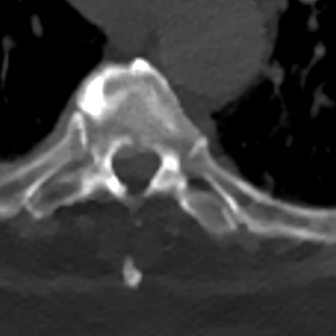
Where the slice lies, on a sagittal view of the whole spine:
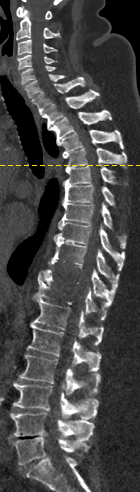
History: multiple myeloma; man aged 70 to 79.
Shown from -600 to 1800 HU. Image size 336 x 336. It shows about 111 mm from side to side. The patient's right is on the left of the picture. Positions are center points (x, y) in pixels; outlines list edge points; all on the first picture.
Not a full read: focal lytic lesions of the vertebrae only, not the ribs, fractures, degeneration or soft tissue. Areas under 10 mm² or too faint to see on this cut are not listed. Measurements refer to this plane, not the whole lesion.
Top picture: axial CT slice, enlarged on the vertebra, virtual monoenergetic reconstruction at 40 keV; unenhanced low-dose dual-energy scan.
Levels in the slice: T4 and T5.
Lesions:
No lytic lesion was outlined on this cut.